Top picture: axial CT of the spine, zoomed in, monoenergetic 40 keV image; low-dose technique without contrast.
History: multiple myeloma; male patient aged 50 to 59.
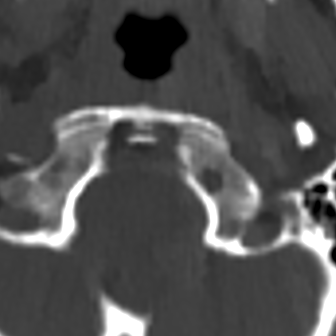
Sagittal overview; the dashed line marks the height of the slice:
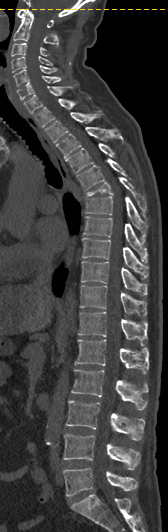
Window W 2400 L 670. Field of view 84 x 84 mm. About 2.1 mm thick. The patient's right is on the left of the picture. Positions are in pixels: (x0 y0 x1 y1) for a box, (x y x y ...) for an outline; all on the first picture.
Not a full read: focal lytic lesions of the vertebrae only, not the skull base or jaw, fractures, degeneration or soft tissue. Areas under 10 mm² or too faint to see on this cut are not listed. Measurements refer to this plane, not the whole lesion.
The slice passes through C1.
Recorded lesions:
No lytic lesion is recorded on this cut.